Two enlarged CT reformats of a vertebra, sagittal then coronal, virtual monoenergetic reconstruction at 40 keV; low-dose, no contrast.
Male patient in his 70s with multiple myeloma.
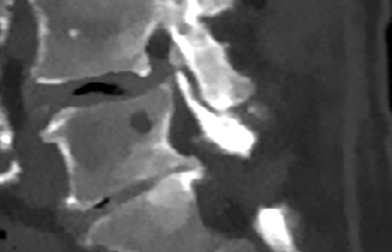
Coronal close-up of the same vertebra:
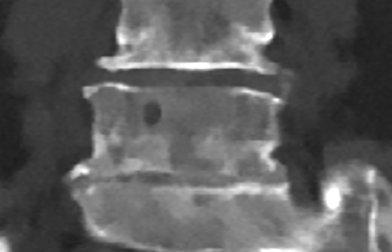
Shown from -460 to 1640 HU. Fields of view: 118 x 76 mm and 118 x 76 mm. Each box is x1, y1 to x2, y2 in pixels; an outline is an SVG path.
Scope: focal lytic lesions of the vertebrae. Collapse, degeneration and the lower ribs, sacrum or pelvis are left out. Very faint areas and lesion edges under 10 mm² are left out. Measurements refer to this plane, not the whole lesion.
Lumbar spine.
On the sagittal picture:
[{"label": "lytic lesion", "size": "8 by 6 mm", "location": "x1=130 y1=109 x2=150 y2=132"}]
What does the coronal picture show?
[{"label": "lytic lesion", "size": "8 by 5 mm", "location": "x1=143 y1=101 x2=160 y2=125"}]
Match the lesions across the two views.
Sagittal x1=130 y1=109 x2=150 y2=132 matches coronal x1=143 y1=101 x2=160 y2=125; AP 6 mm, transverse 5 mm, craniocaudal 7 mm.